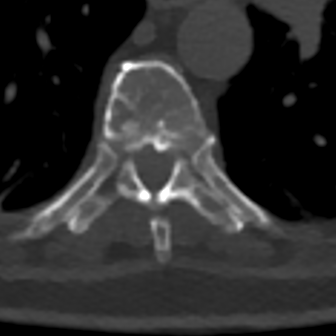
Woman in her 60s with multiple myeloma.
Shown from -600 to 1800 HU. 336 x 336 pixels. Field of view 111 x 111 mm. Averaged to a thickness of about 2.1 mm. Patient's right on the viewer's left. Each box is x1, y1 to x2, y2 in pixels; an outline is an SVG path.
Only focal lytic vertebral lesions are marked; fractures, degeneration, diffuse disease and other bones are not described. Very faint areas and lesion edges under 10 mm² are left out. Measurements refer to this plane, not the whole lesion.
Axial CT slice, enlarged on the vertebra, monoenergetic 40 keV image; low-dose, no contrast.
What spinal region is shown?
Region: thoracic spine.
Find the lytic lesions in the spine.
9 mm focal osteolytic lesion, in 2 parts (size of the first), x1=138 y1=87 x2=159 y2=109 and x1=114 y1=101 x2=133 y2=129.